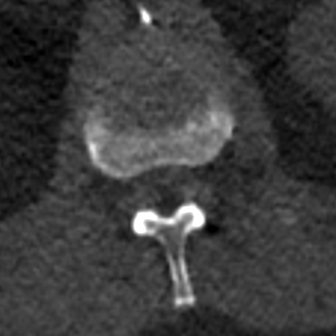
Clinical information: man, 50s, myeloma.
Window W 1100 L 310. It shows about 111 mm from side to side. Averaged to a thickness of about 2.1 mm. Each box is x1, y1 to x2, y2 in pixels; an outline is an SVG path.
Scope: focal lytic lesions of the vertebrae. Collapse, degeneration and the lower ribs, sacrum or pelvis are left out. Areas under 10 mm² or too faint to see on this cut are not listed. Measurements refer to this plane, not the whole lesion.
Axial CT slice, enlarged on the vertebra, standard (polyenergetic) image; unenhanced low-dose dual-energy scan.
Lumbar spine.
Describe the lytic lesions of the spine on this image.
No lytic lesion was outlined on this cut.